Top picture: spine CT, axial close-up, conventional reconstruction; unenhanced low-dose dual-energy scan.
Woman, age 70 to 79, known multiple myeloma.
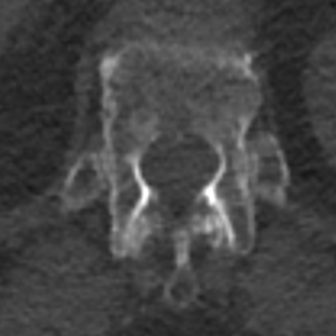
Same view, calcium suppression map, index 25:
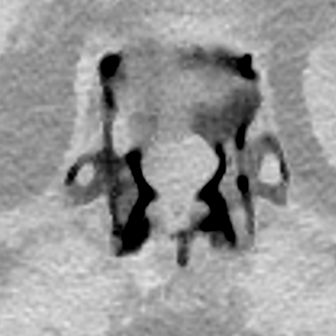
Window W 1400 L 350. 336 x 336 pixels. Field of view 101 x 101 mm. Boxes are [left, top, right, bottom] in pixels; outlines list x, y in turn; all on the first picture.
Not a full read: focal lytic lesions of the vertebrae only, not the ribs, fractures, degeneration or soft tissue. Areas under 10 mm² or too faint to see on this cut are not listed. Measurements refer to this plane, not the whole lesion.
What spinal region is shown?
Region: thoracic spine.
The vertebra's cross-section is at [100, 41, 260, 256].
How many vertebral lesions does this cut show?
One osteolytic lesion.
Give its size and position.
- Osteolytic lesion, 1.4 x 0.5 cm, outline [123, 106, 130, 110, 121, 124, 125, 146, 119, 151, 113, 142, 113, 126].